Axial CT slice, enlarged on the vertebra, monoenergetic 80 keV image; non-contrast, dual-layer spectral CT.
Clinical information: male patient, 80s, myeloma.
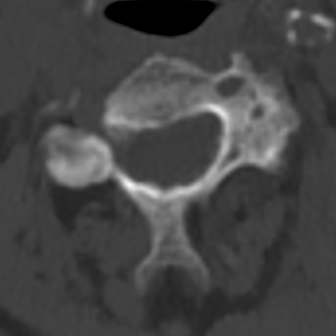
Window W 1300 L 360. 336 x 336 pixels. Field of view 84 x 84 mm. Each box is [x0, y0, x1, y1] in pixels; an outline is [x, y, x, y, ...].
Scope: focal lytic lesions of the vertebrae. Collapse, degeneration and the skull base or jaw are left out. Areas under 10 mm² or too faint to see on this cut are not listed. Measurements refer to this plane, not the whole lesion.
Region: cervical spine.
Recorded lesions:
No focal lytic lesion is marked on this image.